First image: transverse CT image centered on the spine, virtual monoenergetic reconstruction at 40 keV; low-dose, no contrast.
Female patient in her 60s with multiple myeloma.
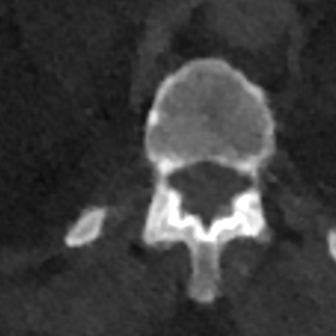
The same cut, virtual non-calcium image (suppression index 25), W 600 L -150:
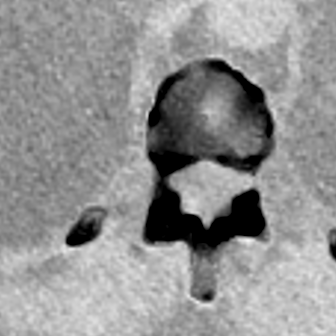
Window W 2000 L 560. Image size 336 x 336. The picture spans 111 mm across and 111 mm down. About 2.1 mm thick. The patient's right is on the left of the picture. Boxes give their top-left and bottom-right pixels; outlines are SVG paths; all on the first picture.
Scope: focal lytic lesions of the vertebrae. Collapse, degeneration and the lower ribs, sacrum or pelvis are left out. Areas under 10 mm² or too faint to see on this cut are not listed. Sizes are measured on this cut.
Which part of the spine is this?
The slice lies in the thoracic and lumbar spine.
The vertebra's cross-section is at x1=141 y1=61 x2=272 y2=243.
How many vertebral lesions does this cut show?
One focal lytic lesion.
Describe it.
- 6 mm focal lytic lesion, at x1=200 y1=105 x2=216 y2=119.